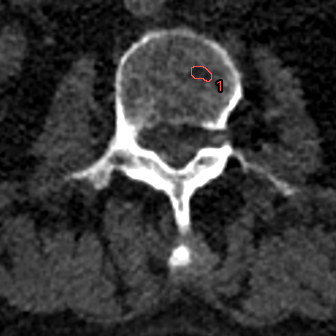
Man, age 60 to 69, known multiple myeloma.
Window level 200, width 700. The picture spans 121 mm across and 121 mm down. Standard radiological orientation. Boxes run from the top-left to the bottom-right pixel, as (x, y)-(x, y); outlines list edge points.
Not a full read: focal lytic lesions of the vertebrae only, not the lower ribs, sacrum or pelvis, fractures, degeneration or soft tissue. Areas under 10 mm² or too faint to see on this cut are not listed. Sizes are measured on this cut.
Spine CT, axial close-up, standard (polyenergetic) image; low-dose technique without contrast.
Lumbar spine.
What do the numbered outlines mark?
1. 8 by 4 mm focal lytic lesion, at (192, 67)-(210, 80).